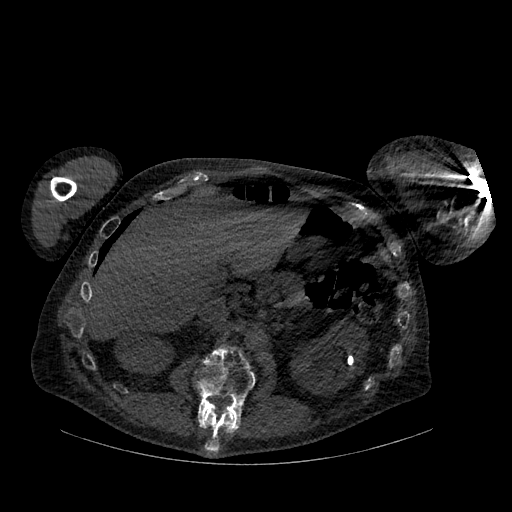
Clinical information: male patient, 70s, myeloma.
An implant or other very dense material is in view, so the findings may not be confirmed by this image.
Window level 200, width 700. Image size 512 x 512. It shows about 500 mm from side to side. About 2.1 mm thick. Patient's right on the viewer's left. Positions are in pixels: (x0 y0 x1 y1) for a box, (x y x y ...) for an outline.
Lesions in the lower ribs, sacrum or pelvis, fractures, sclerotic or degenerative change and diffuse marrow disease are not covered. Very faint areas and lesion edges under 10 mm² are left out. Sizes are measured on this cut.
Axial CT slice of the trunk, conventional reconstruction; low-dose, no contrast.
The slice lies in the lumbar spine.
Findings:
23 x 14 mm focal lytic lesion, in 2 parts (size of the first), (235 372 248 393) and (224 351 240 362).